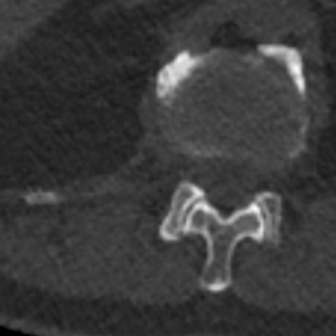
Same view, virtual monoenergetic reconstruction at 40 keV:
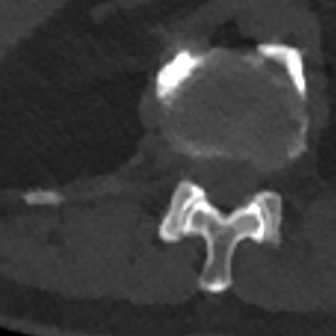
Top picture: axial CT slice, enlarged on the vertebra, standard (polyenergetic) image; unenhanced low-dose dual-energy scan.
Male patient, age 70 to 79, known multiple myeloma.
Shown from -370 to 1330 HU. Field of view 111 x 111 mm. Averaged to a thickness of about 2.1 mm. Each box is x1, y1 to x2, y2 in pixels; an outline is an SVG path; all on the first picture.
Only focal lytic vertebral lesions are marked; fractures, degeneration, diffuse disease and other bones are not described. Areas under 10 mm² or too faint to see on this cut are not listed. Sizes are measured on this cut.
Thoracic and lumbar spine.
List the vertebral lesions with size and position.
No lytic lesion was outlined on this cut.